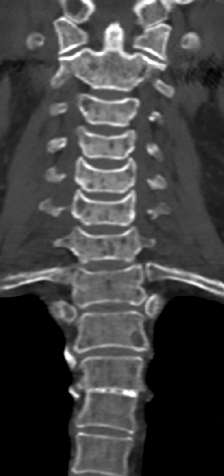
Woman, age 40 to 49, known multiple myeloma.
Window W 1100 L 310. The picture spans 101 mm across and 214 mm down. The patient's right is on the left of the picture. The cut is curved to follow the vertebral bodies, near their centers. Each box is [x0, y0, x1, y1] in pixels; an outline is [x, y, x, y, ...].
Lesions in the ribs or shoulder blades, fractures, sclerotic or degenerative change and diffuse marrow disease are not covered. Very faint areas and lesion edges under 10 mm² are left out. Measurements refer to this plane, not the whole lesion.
Coronal CT reformat of the spine, conventional image; unenhanced low-dose dual-energy scan.
The image shows C1 to T5.
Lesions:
9 x 4 mm focal osteolytic lesion, at [85, 52, 97, 69]. Focal osteolytic lesion, 6 x 4 mm, at [76, 199, 85, 212]. 7 x 5 mm focal osteolytic lesion, at [131, 331, 142, 345]. 5 x 4 mm focal osteolytic lesion, at [128, 365, 136, 375]. Focal osteolytic lesion, 6 x 4 mm, at [115, 457, 123, 469].
Total: five focal osteolytic lesions. Largest: 9 x 4 mm.